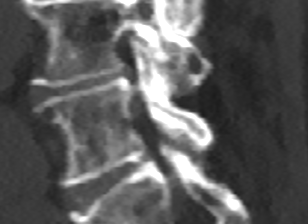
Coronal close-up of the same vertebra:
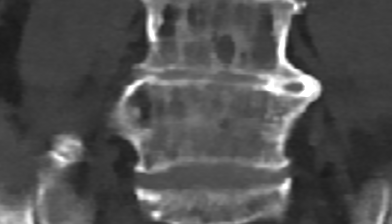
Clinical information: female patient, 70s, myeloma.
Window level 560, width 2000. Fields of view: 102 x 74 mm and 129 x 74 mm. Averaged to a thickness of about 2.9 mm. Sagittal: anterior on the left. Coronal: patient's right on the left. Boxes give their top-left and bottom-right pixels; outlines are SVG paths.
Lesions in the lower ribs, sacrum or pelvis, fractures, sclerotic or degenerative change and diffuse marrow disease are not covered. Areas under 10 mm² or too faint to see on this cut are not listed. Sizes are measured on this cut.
Spine CT, one level in sagittal and coronal reformats, monoenergetic 40 keV image; low-dose, no contrast.
The pictures show the lumbar spine.
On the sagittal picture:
22 mm focal lytic lesion, at x1=65 y1=8 x2=117 y2=69.
5 mm focal lytic lesion, at x1=189 y1=56 x2=200 y2=71.
21 mm focal lytic lesion, outline M76 107L84 111L85 115L82 119L88 131L93 135L97 145L102 148L100 152L108 157L101 164H96L89 154V147L86 143L88 135L75 133L71 127V119Z.
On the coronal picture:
- 21 mm focal lytic lesion, in 4 parts (size of the first), x1=250 y1=7 x2=275 y2=70, x1=158 y1=4 x2=178 y2=37, x1=212 y1=35 x2=234 y2=62 and x1=187 y1=6 x2=204 y2=30.
- 12 mm focal lytic lesion, at x1=128 y1=86 x2=151 y2=123.
- 12 mm focal lytic lesion, outline M156 134L165 135L170 143L180 142L178 153L173 159H168L165 154L157 153L151 147L144 146Z.
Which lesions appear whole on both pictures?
Sagittal x1=71 y1=107 x2=108 y2=164 matches coronal x1=144 y1=134 x2=180 y2=159; AP 12 mm, transverse 12 mm, craniocaudal 19 mm.